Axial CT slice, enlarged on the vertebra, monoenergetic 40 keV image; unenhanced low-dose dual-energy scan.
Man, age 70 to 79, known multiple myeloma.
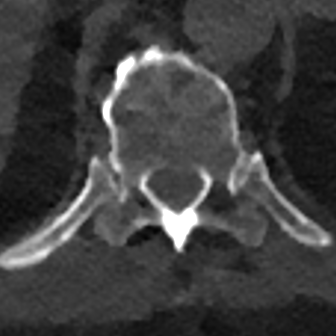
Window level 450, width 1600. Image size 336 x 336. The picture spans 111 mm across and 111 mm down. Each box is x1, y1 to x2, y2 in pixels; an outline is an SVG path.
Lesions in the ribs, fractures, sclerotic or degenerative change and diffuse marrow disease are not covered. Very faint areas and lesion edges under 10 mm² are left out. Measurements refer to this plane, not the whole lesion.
Thoracic spine.
This is T11.
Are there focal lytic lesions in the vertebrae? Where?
0.8 x 0.5 cm lytic lesion, at x1=115 y1=110 x2=136 y2=126. Lytic lesion, 0.9 x 0.7 cm, at x1=171 y1=70 x2=194 y2=93. 1.0 x 0.8 cm lytic lesion, at x1=207 y1=184 x2=235 y2=213.
In all, three lytic lesions on this image.